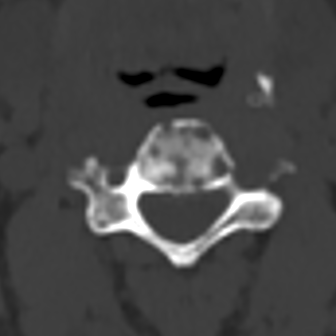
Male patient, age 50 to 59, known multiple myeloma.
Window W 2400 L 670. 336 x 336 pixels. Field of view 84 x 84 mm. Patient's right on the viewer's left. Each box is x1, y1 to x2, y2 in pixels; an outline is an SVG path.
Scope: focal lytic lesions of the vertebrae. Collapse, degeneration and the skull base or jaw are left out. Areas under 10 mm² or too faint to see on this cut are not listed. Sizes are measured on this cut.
Axial CT slice, enlarged on the vertebra, virtual monoenergetic reconstruction at 40 keV; low-dose technique without contrast.
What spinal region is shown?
Region: cervical spine.
The vertebra's cross-section is at x1=70 y1=119 x2=280 y2=266.
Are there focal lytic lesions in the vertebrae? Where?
- Lytic lesion, 5 by 4 mm, at x1=211 y1=158 x2=226 y2=176.